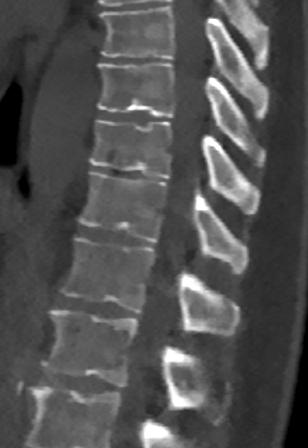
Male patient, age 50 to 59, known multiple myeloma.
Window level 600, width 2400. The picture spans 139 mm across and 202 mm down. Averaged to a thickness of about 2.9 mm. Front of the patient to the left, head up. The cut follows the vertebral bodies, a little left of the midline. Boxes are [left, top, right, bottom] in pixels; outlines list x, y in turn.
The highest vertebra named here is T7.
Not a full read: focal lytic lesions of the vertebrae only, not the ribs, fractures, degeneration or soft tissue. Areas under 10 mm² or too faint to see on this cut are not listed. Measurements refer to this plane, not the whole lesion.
Spine CT, sagittal reformat, monoenergetic 40 keV image; low-dose technique without contrast.
Levels shown: T7 to L2.
Levels:
T7: [99, 0, 267, 68]
T8: [100, 6, 267, 116]
T9: [97, 64, 265, 165]
T10: [91, 120, 259, 214]
T11: [80, 173, 248, 273]
T12: [62, 237, 239, 336]
L1: [41, 311, 221, 423]
L2: [26, 387, 185, 447]
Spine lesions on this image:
[{"label": "focal lytic lesion", "size": "6 by 4 mm", "location": "[106, 148, 115, 161]"}]